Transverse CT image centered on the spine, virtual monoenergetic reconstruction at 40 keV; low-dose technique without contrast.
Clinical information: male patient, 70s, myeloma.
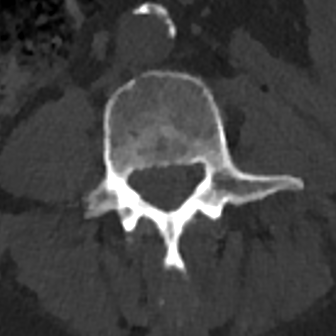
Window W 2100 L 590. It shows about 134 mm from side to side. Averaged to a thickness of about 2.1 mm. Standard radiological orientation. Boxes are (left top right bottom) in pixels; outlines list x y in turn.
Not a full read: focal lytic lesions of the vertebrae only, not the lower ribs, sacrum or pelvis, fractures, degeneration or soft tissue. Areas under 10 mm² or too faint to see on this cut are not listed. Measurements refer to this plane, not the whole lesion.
Lumbar spine.
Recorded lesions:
No lytic lesion is recorded on this cut.